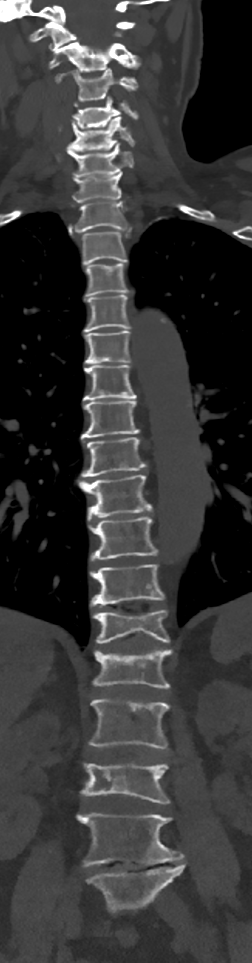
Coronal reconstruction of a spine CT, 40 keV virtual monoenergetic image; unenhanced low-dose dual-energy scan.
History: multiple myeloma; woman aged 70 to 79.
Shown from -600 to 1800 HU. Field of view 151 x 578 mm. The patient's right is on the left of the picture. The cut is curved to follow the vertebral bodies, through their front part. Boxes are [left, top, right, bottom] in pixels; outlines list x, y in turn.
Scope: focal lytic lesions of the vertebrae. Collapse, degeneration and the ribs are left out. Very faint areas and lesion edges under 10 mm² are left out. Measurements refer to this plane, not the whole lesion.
The image shows C1 to L5.
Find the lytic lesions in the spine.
Osteolytic lesion, 0.4 x 0.3 cm, at [84, 59, 90, 65].
Osteolytic lesion, 1.1 x 0.4 cm, at [86, 135, 103, 142].
Osteolytic lesion, 0.5 x 0.3 cm, at [88, 208, 94, 212].
Osteolytic lesion, 2.2 x 1.7 cm, at [95, 368, 125, 395].
Osteolytic lesion, 1.6 x 1.1 cm, at [100, 405, 119, 428].
Osteolytic lesion, 1.8 x 0.8 cm, at [101, 481, 128, 493].
Osteolytic lesion, 2.0 x 0.8 cm, at [108, 496, 139, 510].
Osteolytic lesion, 0.6 x 0.3 cm, at [132, 523, 137, 532].
Osteolytic lesion, 1.2 x 0.9 cm, at [143, 664, 157, 682].
Osteolytic lesion, 0.7 x 0.4 cm, at [127, 712, 137, 720].
Osteolytic lesion, 1.6 x 1.0 cm, at [92, 770, 111, 789].